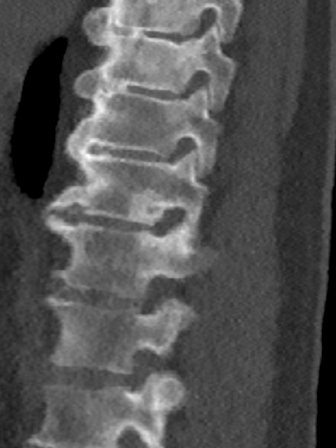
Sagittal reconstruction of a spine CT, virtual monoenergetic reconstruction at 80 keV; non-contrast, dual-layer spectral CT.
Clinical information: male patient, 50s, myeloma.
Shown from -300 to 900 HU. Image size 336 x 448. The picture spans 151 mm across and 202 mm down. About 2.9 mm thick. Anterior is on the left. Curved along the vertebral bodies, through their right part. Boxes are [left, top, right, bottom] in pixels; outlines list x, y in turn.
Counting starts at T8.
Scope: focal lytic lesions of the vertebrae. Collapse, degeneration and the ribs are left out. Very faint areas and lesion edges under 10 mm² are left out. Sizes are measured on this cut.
The image shows T8 to L2.
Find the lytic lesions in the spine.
1.5 x 0.8 cm lytic lesion, outline [61, 411, 74, 417, 69, 424, 74, 436, 73, 441, 69, 439, 64, 440, 60, 437, 59, 419, 57, 416].
Summary: one lytic lesion.